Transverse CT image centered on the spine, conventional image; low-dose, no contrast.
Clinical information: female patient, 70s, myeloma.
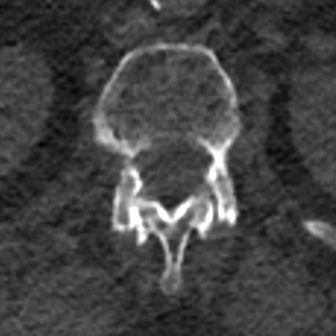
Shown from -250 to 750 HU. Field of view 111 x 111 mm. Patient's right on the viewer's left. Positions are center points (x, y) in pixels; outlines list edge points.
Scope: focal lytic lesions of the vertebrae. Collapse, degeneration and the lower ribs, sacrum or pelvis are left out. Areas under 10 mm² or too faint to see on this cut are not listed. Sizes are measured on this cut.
Thoracic and lumbar spine.
Levels in the slice: T12 and L1.
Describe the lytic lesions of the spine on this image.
- Focal osteolytic lesion, 10 x 5 mm, outline (147, 55) (164, 56) (160, 63) (149, 66) (146, 71) (137, 71) (135, 63).